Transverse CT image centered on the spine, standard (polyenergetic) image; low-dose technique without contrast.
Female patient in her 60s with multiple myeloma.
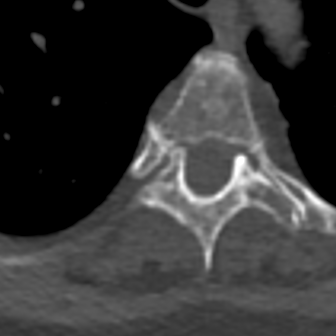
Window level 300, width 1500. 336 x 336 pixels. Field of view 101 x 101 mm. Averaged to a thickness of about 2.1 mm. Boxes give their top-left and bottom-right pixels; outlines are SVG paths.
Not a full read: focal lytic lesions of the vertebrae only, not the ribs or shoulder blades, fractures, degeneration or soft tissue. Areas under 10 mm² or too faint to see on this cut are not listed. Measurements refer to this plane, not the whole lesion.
The slice lies in the thoracic spine.
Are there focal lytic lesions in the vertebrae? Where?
[{"label": "focal osteolytic lesion", "size": "10 by 6 mm", "location": "x1=222 y1=89 x2=243 y2=120", "density": "attenuation near 100 HU"}]